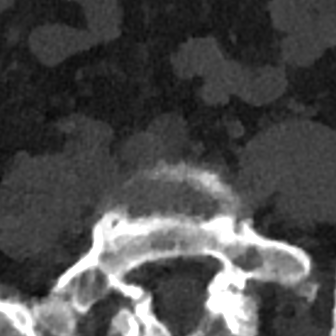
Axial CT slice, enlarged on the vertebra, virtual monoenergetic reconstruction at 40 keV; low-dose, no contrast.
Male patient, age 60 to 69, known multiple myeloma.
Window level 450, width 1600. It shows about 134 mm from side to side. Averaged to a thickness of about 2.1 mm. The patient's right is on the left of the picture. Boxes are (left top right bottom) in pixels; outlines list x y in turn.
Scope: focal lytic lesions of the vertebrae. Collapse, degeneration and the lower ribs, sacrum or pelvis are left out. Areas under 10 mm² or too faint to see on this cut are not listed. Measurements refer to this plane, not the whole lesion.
The slice lies in the lumbar spine.
The slice cuts parts of L4 and L5.
The vertebra's cross-section is at (53 214 311 313).
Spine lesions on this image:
No focal lytic lesion is marked on this image.